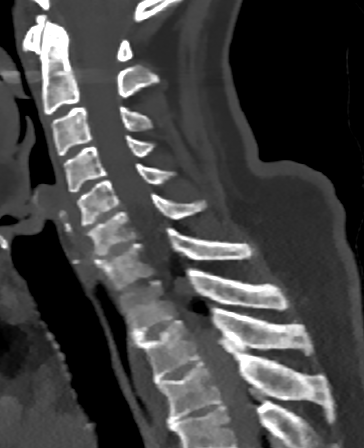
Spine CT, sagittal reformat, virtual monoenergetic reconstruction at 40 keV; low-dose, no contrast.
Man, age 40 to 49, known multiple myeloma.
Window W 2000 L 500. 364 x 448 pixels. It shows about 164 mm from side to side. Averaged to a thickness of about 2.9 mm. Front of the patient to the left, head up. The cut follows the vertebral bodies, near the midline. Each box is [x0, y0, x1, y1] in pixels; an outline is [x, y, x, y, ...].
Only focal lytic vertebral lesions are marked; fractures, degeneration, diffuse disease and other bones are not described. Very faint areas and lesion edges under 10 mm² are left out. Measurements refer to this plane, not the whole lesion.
Vertebrae in view: C1 to T4.
Findings:
Osteolytic lesion, partly shown, at [199, 437, 209, 447].
Total: one osteolytic lesion.